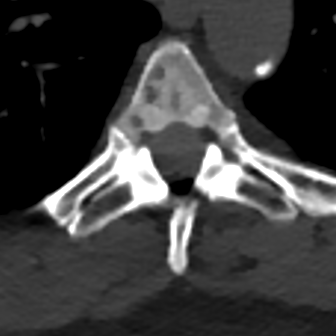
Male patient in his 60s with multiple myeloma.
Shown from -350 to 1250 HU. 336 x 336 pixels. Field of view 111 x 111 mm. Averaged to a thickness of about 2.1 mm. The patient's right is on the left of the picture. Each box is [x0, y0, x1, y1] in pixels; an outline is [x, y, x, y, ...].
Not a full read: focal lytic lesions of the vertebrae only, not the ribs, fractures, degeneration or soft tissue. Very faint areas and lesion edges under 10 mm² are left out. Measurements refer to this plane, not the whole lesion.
Axial CT of the spine, zoomed in, monoenergetic 40 keV image; low-dose technique without contrast.
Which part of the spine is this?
Thoracic spine.
The slice cuts parts of T4 and T5.
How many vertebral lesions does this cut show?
One osteolytic lesion.
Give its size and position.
- 6 mm osteolytic lesion, in 2 parts (size of the first), [147, 86, 158, 103] and [151, 65, 164, 79].